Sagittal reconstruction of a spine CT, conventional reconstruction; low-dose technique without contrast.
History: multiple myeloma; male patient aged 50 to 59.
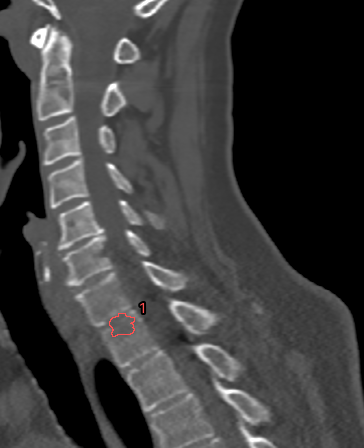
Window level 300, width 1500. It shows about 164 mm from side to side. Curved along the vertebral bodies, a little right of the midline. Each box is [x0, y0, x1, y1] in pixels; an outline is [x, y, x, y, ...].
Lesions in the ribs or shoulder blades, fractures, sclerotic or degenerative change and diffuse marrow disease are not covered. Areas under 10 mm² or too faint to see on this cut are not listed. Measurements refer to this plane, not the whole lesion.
Vertebrae in view: C1 to T4.
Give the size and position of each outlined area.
1. 12 mm focal lytic lesion, outline [119, 314, 124, 314, 126, 317, 133, 318, 129, 323, 132, 325, 131, 327, 133, 329, 129, 333, 117, 333, 113, 335, 114, 329, 110, 322, 113, 318, 118, 317]; about 100 HU inside.